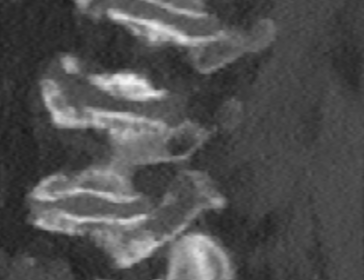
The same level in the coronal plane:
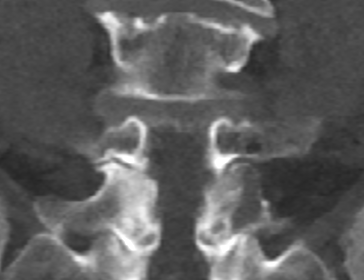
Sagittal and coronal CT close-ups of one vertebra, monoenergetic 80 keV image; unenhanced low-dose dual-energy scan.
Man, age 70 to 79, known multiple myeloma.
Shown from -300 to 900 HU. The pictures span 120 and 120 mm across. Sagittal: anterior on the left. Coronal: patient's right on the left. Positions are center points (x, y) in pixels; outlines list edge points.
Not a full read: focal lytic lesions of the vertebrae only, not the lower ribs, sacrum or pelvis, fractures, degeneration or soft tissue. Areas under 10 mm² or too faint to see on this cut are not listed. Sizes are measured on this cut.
The pictures show the lumbar spine.
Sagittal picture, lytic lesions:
| Label | Size on this cut | Position |
|---|---|---|
| lytic lesion | 0.6 x 0.4 cm | center (181, 147) |
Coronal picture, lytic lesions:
| Finding | Size | Location |
|---|---|---|
| lytic lesion | 0.7 x 0.4 cm | center (132, 42) |
| lytic lesion | 0.4 x 0.3 cm | center (252, 145) |
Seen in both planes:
Sagittal center (181, 147) matches coronal center (252, 145); AP 5 mm, transverse 3 mm, craniocaudal 4 mm.